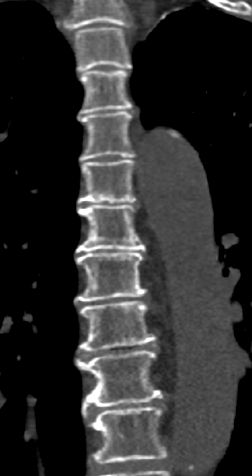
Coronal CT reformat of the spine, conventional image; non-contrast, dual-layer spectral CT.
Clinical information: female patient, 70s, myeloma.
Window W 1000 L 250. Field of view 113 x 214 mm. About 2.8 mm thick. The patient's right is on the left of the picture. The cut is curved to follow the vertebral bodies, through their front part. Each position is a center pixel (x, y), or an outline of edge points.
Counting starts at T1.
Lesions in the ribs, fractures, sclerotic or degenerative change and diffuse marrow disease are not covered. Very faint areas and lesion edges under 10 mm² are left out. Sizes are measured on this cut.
Levels shown: T1 to T11.
Findings:
Osteolytic lesion, 1.6 x 1.0 cm, at center (113, 226).
Osteolytic lesion, 1.6 x 1.3 cm, at center (112, 276).
Osteolytic lesion, 1.6 x 0.8 cm, at center (118, 367).
Osteolytic lesion, 1.8 x 0.8 cm, at center (125, 390).
Osteolytic lesion, 1.0 x 0.7 cm, at center (125, 426).
Osteolytic lesion, 0.5 x 0.3 cm, at center (143, 422).